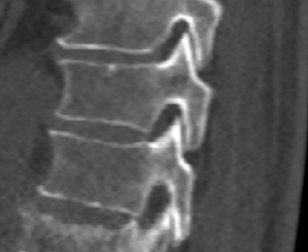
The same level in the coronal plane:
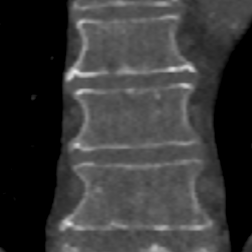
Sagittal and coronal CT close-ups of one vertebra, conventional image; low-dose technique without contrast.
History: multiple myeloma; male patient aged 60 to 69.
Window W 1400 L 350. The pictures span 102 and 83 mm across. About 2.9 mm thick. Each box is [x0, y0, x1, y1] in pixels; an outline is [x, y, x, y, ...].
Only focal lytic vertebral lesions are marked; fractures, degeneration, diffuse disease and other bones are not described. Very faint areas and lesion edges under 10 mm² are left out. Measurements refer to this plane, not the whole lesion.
Region: thoracic spine.
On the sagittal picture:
No focal lytic lesion is marked on this image.
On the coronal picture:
6 x 4 mm lytic lesion, at [120, 207, 133, 222].